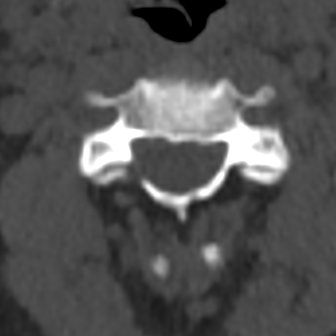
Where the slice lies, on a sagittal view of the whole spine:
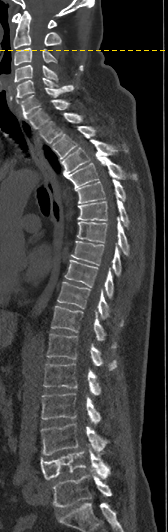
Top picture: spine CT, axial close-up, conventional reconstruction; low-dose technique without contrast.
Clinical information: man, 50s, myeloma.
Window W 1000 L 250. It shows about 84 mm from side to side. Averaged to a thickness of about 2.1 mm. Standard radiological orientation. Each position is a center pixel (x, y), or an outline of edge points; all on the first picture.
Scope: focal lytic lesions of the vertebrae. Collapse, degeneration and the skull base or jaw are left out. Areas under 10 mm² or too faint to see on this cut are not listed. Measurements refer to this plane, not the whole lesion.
Levels in the slice: C2 and C3.
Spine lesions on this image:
No lytic lesion is recorded on this cut.